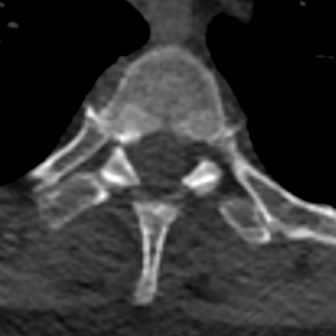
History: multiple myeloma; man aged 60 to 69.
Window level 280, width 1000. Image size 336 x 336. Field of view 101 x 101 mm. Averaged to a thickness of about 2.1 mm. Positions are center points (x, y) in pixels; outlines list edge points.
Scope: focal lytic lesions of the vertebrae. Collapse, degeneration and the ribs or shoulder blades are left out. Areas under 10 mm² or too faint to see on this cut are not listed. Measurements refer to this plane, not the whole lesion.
Axial CT slice, enlarged on the vertebra, conventional reconstruction; non-contrast, dual-layer spectral CT.
The slice lies in the thoracic spine.
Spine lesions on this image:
No lytic lesion was outlined on this cut.